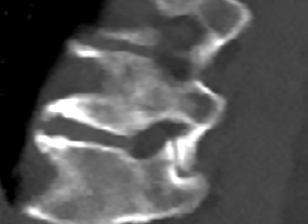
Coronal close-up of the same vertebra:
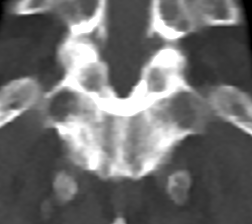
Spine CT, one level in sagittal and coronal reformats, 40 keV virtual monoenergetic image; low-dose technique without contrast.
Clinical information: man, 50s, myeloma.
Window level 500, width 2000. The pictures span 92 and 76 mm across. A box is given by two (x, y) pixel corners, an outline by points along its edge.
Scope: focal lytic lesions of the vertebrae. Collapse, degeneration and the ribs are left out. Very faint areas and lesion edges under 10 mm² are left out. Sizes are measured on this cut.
Region: thoracic spine.
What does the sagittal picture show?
[{"label": "osteolytic lesion", "size": "7 mm", "location": "(189, 93)-(207, 113)"}]
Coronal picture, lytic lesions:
[{"label": "osteolytic lesion", "size": "7 mm", "location": "(53, 92)-(68, 113)"}]
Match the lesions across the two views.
Sagittal (189, 93)-(207, 113) matches coronal (53, 92)-(68, 113); AP 6 mm, transverse 5 mm, craniocaudal 6 mm.